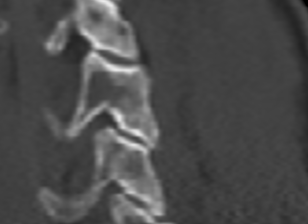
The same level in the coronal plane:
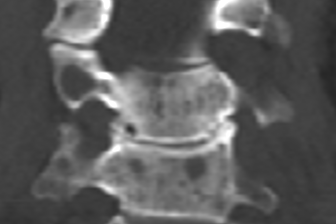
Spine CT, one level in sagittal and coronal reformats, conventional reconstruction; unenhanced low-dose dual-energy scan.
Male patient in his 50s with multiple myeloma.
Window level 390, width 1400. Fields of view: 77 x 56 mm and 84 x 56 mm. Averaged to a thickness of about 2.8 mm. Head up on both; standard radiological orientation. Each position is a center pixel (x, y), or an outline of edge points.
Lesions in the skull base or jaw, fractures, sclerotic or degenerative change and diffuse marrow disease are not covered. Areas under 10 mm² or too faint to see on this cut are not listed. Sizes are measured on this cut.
The pictures show the cervical spine.
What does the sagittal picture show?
[{"label": "focal osteolytic lesion", "size": "10 mm", "location": "center (103, 89)"}]
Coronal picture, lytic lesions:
[{"label": "focal osteolytic lesion", "size": "9 mm", "location": "center (77, 82)"},
{"label": "focal osteolytic lesion", "size": "6 mm", "location": "center (195, 168)"}]
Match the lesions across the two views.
Sagittal center (103, 89) matches coronal center (77, 82); AP 8 mm, transverse 8 mm, craniocaudal 9 mm.